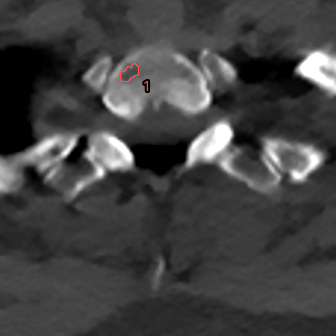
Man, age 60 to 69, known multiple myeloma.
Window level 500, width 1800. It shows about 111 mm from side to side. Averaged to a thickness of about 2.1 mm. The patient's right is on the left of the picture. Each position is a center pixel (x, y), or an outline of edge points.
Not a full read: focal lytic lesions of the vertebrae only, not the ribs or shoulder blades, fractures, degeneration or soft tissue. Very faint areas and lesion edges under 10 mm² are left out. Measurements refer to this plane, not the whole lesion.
Spine CT, axial close-up, virtual monoenergetic reconstruction at 40 keV; non-contrast, dual-layer spectral CT.
Region: thoracic spine.
Levels in the slice: T1 and T2.
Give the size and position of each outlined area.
1. Focal osteolytic lesion, 7 x 4 mm, at center (129, 72).